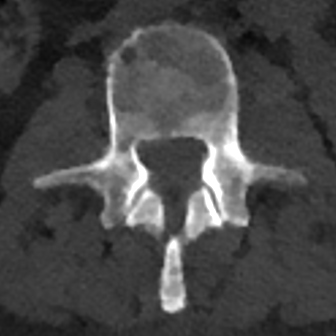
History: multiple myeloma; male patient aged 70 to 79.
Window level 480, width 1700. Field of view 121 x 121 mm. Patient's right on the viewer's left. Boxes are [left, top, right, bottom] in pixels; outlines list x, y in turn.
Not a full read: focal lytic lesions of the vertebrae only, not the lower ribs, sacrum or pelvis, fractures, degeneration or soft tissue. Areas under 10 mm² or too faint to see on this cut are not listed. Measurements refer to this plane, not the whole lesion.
Spine CT, axial close-up, virtual monoenergetic reconstruction at 40 keV; unenhanced low-dose dual-energy scan.
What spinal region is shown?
The slice lies in the lumbar spine.
The slice cuts parts of L2 and L3.
The vertebra's cross-section is at [34, 23, 304, 228].
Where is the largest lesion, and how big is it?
- Osteolytic lesion, 0.7 x 0.6 cm, at [121, 47, 136, 63].